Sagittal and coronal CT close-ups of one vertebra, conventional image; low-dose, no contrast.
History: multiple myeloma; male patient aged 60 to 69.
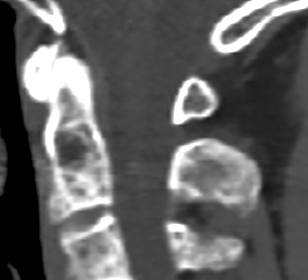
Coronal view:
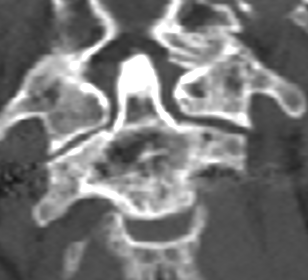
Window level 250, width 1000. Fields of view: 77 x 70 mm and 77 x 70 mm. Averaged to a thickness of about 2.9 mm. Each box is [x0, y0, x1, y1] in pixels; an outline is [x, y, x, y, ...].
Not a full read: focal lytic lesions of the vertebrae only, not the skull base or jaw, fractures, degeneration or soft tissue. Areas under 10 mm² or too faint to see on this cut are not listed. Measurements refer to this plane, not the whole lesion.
Cervical spine.
Centered on C2. Neighbors in view: C1 and C3.
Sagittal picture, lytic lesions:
7 x 5 mm focal lytic lesion, at [58, 141, 84, 161].
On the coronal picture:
Focal lytic lesion, 10 x 6 mm, at [110, 135, 146, 164].
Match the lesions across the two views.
The lesion at [58, 141, 84, 161] (sagittal) is the one at [110, 135, 146, 164] (coronal): 7 mm front to back, 9 mm side to side, 7 mm tall.